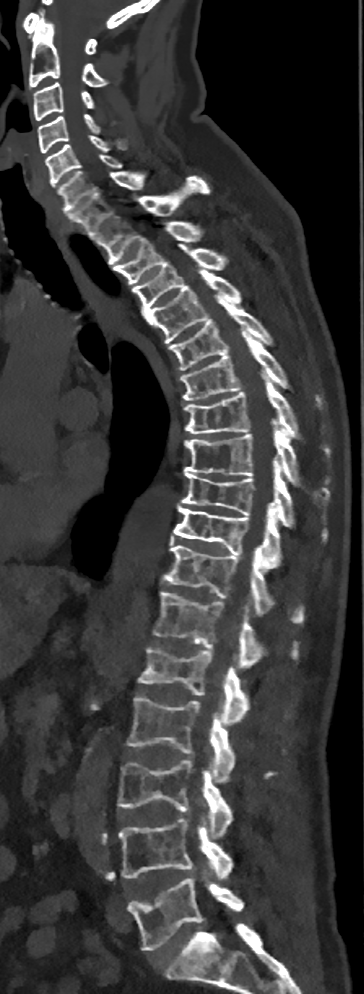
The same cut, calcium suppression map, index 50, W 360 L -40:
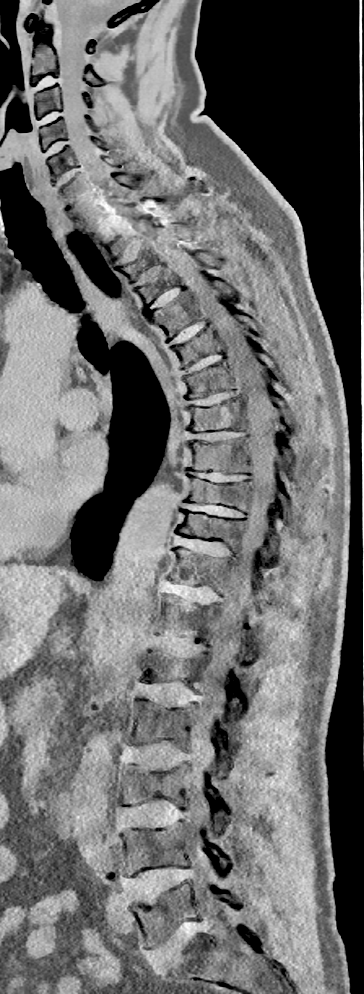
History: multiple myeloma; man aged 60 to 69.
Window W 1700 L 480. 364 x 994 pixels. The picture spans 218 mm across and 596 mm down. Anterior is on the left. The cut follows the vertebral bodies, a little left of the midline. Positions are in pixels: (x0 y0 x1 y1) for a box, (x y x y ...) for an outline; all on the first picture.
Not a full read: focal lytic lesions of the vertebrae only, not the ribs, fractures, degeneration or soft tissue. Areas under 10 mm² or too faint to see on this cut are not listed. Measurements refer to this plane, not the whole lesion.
Top picture: sagittal CT reformat of the spine, monoenergetic 40 keV image; unenhanced low-dose dual-energy scan.
The image shows C1 to L5.
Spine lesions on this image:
- Osteolytic lesion, 19 x 12 mm, at (33 48 53 74).
- Osteolytic lesion, 11 x 3 mm, at (54 88 59 106).
- Osteolytic lesion, 7 x 3 mm, at (94 204 104 210).
- Osteolytic lesion, 6 x 3 mm, at (128 267 137 271).
- Osteolytic lesion, 6 x 3 mm, at (140 259 145 266).
- Osteolytic lesion, 10 x 7 mm, at (140 287 155 300).
- Osteolytic lesion, 5 x 5 mm, at (166 272 173 279).
- Osteolytic lesion, 19 x 13 mm, outline (173 306 181 307 186 313 186 318 182 321 178 321 176 323 177 326 174 328 162 324 160 321 158 321 158 317 156 315 156 313 160 313 162 315 162 319 165 322 170 319 173 319 175 315 171 312 167 313 168 316 164 315 164 311 169 311 170 308).
- Osteolytic lesion, 10 x 9 mm, seen as 2 separate areas, of which the first was measured, (195 335 209 350) and (181 348 191 363).
- Osteolytic lesion, 8 x 6 mm, at (197 382 206 393).
- Osteolytic lesion, 11 x 4 mm, at (220 369 226 385).
- Osteolytic lesion, 12 x 8 mm, seen as 3 separate areas, of which the first was measured, (220 407 232 426), (207 409 215 427) and (195 410 202 424).
- Osteolytic lesion, 24 x 15 mm, at (195 445 230 469).
- Osteolytic lesion, 11 x 8 mm, seen as 3 separate areas, of which the first was measured, (224 487 238 504), (207 485 219 502) and (193 480 201 499).
- Osteolytic lesion, 13 x 10 mm, seen as 3 separate areas, of which the first was measured, (190 515 207 535), (211 519 219 525) and (223 523 228 529).
- Osteolytic lesion, 14 x 8 mm, seen as 2 separate areas, of which the first was measured, (179 558 192 579) and (202 560 209 568).
- Osteolytic lesion, 6 x 4 mm, at (211 578 220 584).
- Osteolytic lesion, 12 x 7 mm, at (167 605 178 623).
- Osteolytic lesion, 8 x 5 mm, seen as 2 separate areas, of which the first was measured, (179 664 188 676) and (156 665 162 670).
- Osteolytic lesion, 5 x 3 mm, at (194 683 199 688).
- Osteolytic lesion, 13 x 5 mm, seen as 2 separate areas, of which the first was measured, (137 718 145 739) and (172 713 181 725).
- Osteolytic lesion, 22 x 13 mm, seen as 2 separate areas, of which the first was measured, (155 770 186 796) and (124 775 140 801).
- Osteolytic lesion, 22 x 17 mm, outline (135 834 143 835 142 839 146 846 152 850 154 855 156 855 153 862 139 868 133 868 127 860 127 838).
- Osteolytic lesion, 18 x 14 mm, at (140 909 163 938).